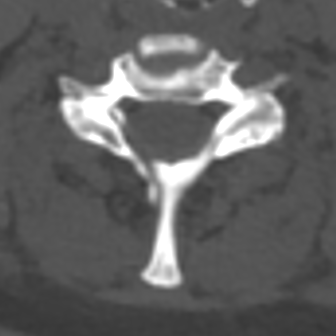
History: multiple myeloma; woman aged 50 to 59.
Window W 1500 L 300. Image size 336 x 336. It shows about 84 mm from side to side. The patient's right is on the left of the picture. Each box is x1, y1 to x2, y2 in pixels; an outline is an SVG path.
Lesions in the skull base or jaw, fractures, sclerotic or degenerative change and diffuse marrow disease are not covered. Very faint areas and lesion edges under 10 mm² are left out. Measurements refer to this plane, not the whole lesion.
Spine CT, axial close-up, standard (polyenergetic) image; unenhanced low-dose dual-energy scan.
Cervical spine.
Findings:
No focal lytic lesion is marked on this image.